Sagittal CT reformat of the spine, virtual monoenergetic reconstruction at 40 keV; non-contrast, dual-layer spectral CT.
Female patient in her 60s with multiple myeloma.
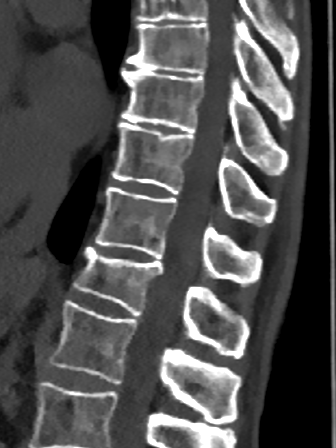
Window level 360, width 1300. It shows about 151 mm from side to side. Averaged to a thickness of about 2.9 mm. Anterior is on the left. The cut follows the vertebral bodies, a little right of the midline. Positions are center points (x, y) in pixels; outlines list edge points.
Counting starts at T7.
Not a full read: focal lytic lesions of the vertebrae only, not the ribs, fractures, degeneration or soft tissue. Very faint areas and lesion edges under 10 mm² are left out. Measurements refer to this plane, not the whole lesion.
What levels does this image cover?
The image shows T7 to L2.
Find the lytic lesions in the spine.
- Partly shown osteolytic lesion, in 2 parts, center (170, 7) and center (148, 7).
- 1.3 x 0.7 cm osteolytic lesion, at center (160, 46).
- 0.5 x 0.4 cm osteolytic lesion, at center (187, 61).
- 0.5 x 0.4 cm osteolytic lesion, at center (162, 106).
- 2.2 x 0.9 cm osteolytic lesion, outline (129, 131) (133, 131) (134, 137) (142, 141) (142, 152) (146, 155) (141, 158) (142, 160) (140, 162) (141, 165) (146, 166) (147, 168) (143, 173) (142, 178) (132, 175) (133, 168) (128, 162) (126, 153) (130, 151) (132, 147) (131, 139) (128, 136).
- 0.5 x 0.4 cm osteolytic lesion, at center (153, 149).
- 0.5 x 0.3 cm osteolytic lesion, at center (153, 243).
- 0.7 x 0.4 cm osteolytic lesion, at center (99, 279).
- 0.9 x 0.6 cm osteolytic lesion, at center (93, 354).
- 0.8 x 0.7 cm osteolytic lesion, at center (47, 436).
- 1.7 x 1.1 cm osteolytic lesion, at center (59, 414).